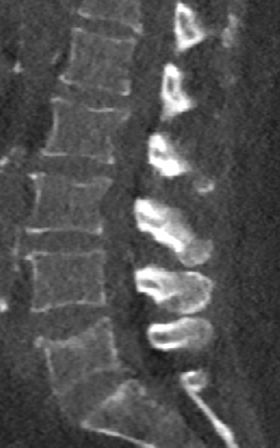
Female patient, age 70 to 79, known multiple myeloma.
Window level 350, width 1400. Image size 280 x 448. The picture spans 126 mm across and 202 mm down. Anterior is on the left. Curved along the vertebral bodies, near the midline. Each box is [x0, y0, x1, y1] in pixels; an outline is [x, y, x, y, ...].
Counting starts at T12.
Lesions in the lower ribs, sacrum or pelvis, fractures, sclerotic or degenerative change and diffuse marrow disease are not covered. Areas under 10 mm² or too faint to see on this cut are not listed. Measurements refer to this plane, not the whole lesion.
Sagittal reconstruction of a spine CT, conventional reconstruction; low-dose technique without contrast.
Levels shown: T12 to L5.
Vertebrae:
T12: [78, 0, 237, 49]; L1: [60, 28, 189, 114]; L2: [41, 97, 213, 192]; L3: [26, 172, 211, 265]; L4: [26, 248, 213, 313]; L5: [34, 318, 211, 393]
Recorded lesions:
Focal lytic lesion, 13 x 6 mm, at [32, 208, 55, 225].
Summary: one focal lytic lesion.